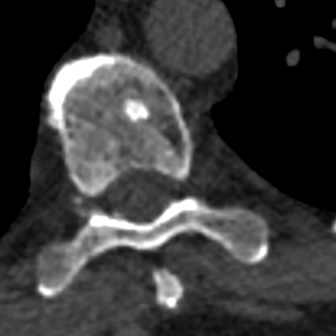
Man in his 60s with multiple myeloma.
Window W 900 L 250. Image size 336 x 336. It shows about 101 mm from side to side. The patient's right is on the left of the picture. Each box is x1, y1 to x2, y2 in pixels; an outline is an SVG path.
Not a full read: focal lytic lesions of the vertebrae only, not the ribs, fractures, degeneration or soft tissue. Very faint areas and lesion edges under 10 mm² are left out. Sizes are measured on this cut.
Transverse CT image centered on the spine, standard (polyenergetic) image; low-dose, no contrast.
Region: thoracic spine.
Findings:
| Label | Size on this cut | Position |
|---|---|---|
| lytic lesion | 8 by 4 mm | x1=114 y1=80 x2=141 y2=95 |
| lytic lesion | 11 by 5 mm | outline M164 116H170L169 123L178 130L182 142L178 149L160 133L166 126L164 122H160Z |